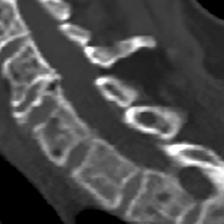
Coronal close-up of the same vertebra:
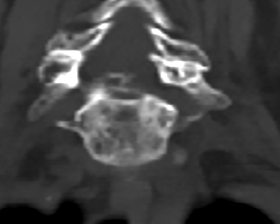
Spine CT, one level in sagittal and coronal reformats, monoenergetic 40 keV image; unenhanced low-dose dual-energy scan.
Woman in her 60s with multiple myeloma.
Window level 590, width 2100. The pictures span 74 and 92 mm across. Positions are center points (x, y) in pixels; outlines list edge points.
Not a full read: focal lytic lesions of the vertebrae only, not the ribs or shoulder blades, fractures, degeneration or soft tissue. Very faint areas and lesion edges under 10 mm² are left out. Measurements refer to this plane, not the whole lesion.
Cervical and thoracic spine.
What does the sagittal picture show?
0.6 x 0.4 cm focal osteolytic lesion, at center (51, 127).
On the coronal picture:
Focal osteolytic lesion, 1.2 x 0.8 cm, at center (123, 126).
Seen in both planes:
The lesion at center (51, 127) (sagittal) is the one at center (123, 126) (coronal).